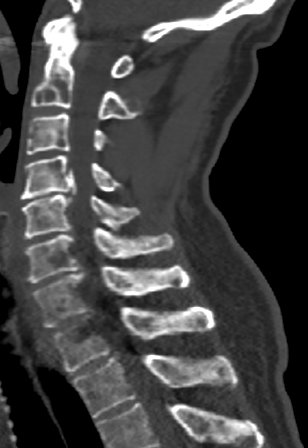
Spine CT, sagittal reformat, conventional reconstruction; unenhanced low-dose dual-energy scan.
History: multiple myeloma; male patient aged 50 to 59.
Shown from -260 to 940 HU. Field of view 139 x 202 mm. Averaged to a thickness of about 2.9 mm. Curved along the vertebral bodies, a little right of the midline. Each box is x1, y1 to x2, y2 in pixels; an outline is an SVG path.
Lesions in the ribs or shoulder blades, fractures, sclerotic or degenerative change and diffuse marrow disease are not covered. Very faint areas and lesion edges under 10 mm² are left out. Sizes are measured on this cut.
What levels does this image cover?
Vertebrae in view: C1 to T3.
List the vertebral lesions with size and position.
Focal lytic lesion, 1.3 x 0.5 cm, seen as 2 separate areas, of which the first was measured, x1=54 y1=75 x2=67 y2=101 and x1=44 y1=91 x2=54 y2=101; attenuation near 80 HU.
Focal lytic lesion, 0.4 x 0.3 cm, at x1=57 y1=139 x2=64 y2=146.
Focal lytic lesion, 0.6 x 0.4 cm, at x1=49 y1=161 x2=61 y2=170.
Focal lytic lesion, 0.9 x 0.7 cm, at x1=49 y1=251 x2=67 y2=266; attenuation near 70 HU.
Focal lytic lesion, 0.6 x 0.4 cm, at x1=73 y1=284 x2=82 y2=296.
Focal lytic lesion, 1.2 x 0.6 cm, at x1=77 y1=320 x2=93 y2=342; attenuation near -40 HU.
Focal lytic lesion, 0.4 x 0.3 cm, at x1=87 y1=392 x2=96 y2=398.